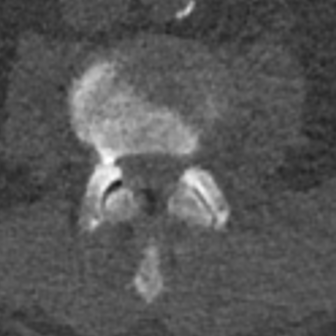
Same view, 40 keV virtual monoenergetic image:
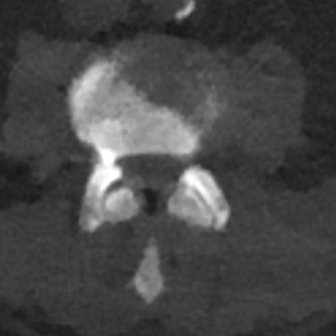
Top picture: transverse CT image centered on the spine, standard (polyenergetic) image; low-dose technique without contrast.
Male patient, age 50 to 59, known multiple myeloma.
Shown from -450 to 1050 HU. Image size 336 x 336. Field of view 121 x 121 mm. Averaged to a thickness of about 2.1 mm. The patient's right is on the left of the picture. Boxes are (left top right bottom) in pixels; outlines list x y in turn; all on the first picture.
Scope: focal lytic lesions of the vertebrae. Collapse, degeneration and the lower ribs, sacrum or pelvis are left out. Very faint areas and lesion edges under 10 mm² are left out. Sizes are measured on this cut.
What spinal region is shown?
Lumbar spine.
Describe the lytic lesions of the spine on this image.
No lytic lesion was outlined on this cut.